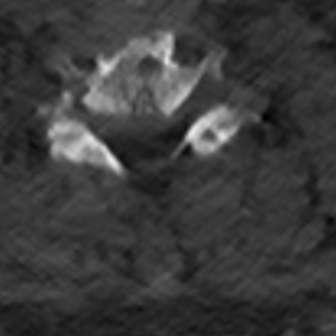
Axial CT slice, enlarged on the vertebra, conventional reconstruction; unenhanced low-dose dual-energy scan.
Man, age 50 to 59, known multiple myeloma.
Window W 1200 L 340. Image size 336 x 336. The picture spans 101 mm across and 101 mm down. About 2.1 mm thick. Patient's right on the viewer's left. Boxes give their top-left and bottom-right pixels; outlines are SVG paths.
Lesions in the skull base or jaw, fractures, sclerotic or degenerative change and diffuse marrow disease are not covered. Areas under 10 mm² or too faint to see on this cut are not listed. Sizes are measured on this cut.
Region: cervical spine.
Vertebra: x1=38 y1=32 x2=226 y2=174.
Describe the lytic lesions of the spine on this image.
Osteolytic lesion, 0.4 x 0.4 cm, at x1=142 y1=55 x2=154 y2=67.
Total: one osteolytic lesion.